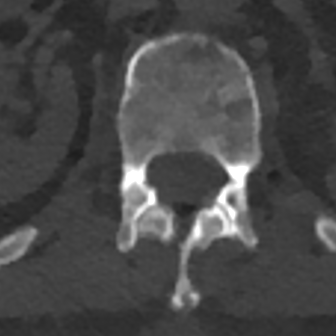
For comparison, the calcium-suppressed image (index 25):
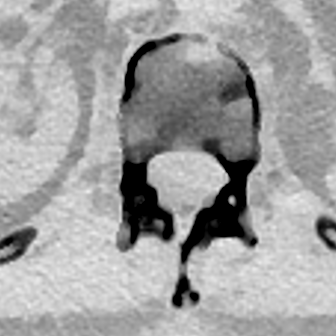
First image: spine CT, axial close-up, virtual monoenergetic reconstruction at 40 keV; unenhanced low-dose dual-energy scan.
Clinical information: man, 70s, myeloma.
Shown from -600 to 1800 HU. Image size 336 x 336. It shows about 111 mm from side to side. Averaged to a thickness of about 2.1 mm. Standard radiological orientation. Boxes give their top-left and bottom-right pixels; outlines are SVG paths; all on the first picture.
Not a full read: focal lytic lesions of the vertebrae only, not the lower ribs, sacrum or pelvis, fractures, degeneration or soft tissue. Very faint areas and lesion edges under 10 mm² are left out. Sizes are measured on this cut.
Thoracic and lumbar spine.
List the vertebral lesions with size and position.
| Finding | Size | Location |
|---|---|---|
| osteolytic lesion | 12 by 7 mm | x1=184 y1=42 x2=219 y2=62 |
| osteolytic lesion | 9 by 5 mm | x1=224 y1=99 x2=251 y2=115 |